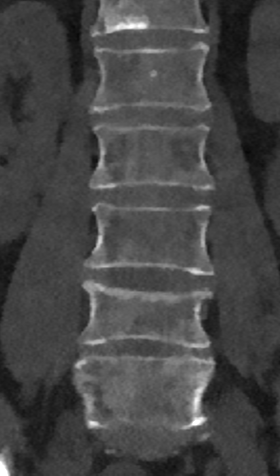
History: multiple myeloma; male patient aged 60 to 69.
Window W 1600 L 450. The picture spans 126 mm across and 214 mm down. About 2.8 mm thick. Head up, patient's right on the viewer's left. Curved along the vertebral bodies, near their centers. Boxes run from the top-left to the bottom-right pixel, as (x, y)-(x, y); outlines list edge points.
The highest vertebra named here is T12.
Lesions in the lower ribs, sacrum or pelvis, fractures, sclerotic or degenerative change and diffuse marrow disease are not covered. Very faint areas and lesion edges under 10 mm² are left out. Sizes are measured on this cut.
Coronal CT reformat of the spine, virtual monoenergetic reconstruction at 40 keV; unenhanced low-dose dual-energy scan.
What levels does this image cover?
Levels shown: T12 to L5.
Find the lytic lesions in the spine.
Osteolytic lesion, 8 mm, at (108, 170)-(123, 179).
Osteolytic lesion, 14 mm, seen as 2 separate areas, of which the first was measured, (169, 139)-(198, 155) and (180, 160)-(193, 169).
Osteolytic lesion, 16 mm, at (105, 214)-(120, 247).
Osteolytic lesion, 9 mm, at (184, 220)-(200, 239).
Osteolytic lesion, 12 mm, at (94, 390)-(111, 413).